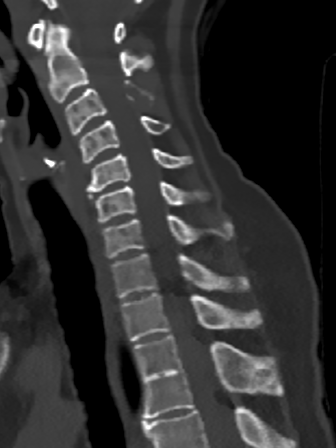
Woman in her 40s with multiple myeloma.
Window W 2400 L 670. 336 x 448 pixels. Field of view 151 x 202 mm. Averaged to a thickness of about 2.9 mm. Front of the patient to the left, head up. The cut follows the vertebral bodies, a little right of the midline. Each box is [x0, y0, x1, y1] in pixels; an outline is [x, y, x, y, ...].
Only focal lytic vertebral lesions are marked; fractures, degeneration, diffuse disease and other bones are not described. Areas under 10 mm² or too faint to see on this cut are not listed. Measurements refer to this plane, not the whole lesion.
Sagittal reconstruction of a spine CT, 40 keV virtual monoenergetic image; non-contrast, dual-layer spectral CT.
The image shows C1 to T5.
Spine lesions on this image:
Focal osteolytic lesion, 6 mm, at [52, 56, 63, 69].
Summary: one focal osteolytic lesion.